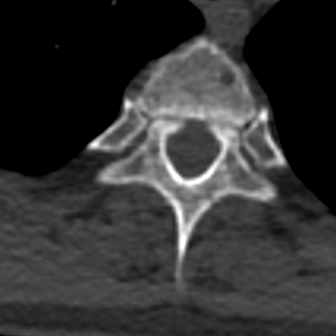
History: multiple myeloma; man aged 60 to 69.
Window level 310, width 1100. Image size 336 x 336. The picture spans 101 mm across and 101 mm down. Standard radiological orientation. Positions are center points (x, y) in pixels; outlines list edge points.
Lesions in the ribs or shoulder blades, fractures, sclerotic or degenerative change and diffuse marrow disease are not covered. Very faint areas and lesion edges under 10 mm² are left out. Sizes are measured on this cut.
Transverse CT image centered on the spine, conventional reconstruction; non-contrast, dual-layer spectral CT.
The slice lies in the thoracic spine.
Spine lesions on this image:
| Label | Size on this cut | Position |
|---|---|---|
| focal osteolytic lesion | 5 x 4 mm | center (227, 77) |